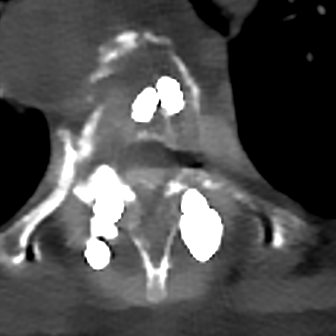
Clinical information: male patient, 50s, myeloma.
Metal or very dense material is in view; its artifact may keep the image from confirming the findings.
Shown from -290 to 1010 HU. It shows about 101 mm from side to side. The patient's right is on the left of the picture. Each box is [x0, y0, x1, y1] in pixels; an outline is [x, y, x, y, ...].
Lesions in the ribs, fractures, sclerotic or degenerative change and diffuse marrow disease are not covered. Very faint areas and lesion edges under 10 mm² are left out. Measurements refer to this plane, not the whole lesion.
Transverse CT image centered on the spine, 40 keV virtual monoenergetic image; unenhanced low-dose dual-energy scan.
Region: thoracic spine.
Findings:
No focal lytic lesion is marked on this image.